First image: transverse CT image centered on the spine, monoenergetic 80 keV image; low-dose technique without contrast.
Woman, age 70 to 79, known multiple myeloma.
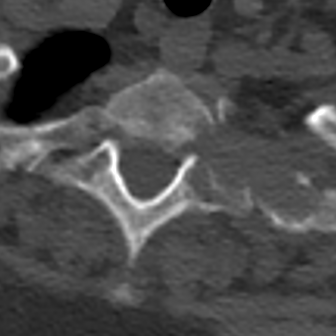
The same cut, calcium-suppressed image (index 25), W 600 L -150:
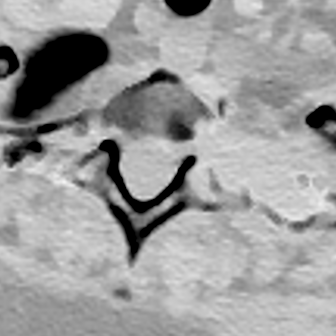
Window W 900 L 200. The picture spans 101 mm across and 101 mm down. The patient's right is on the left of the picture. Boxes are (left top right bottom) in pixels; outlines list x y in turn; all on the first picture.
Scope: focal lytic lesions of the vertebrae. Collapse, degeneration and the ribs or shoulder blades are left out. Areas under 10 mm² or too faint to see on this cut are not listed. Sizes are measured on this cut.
Thoracic spine.
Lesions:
10 mm osteolytic lesion, at (191 165 208 198).
In all, one osteolytic lesion on this image.